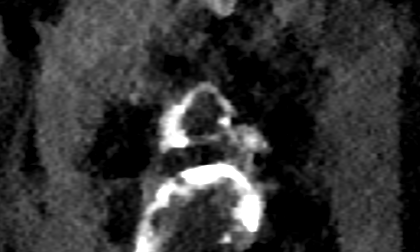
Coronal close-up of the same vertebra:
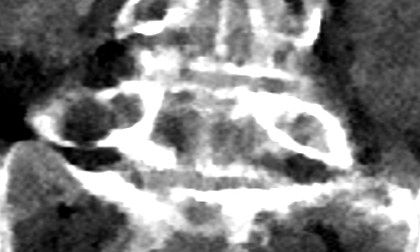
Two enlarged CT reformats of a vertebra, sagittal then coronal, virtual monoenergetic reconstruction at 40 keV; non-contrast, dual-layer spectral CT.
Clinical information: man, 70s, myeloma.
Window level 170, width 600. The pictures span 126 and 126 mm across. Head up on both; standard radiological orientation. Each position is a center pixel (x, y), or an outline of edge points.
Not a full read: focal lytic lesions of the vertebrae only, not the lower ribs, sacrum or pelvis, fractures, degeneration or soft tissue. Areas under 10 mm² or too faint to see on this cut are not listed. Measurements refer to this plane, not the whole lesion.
Lumbar spine.
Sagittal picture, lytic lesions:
[{"label": "focal osteolytic lesion", "size": "15 x 10 mm", "location": "center (204, 115)"}]
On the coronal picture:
[{"label": "focal osteolytic lesion", "size": "partly shown", "location": "center (152, 10)"},
{"label": "focal osteolytic lesion", "size": "partly shown", "location": "center (293, 8)"},
{"label": "focal osteolytic lesion", "size": "17 x 12 mm", "location": "center (90, 123)"}]
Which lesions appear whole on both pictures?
The lesion at center (204, 115) (sagittal) is the one at center (90, 123) (coronal): 12 mm front to back, 16 mm side to side, 13 mm tall.